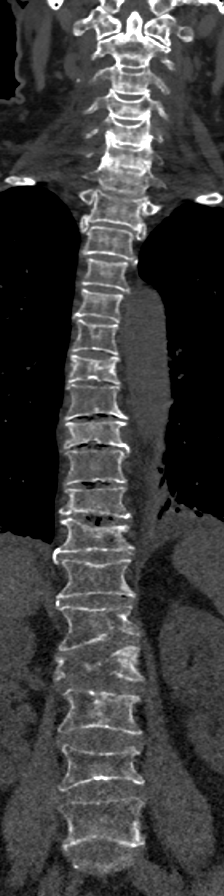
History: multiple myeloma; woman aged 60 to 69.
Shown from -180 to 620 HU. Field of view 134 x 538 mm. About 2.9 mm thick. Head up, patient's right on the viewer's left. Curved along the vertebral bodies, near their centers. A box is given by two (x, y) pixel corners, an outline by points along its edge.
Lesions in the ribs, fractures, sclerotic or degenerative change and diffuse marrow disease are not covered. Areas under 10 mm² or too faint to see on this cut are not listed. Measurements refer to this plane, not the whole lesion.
Coronal reconstruction of a spine CT, standard (polyenergetic) image; low-dose technique without contrast.
The image shows C1 to L5.
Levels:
C1: (73, 7)-(192, 46)
C2: (93, 11)-(173, 69)
C3: (93, 66)-(169, 94)
C4: (85, 90)-(167, 119)
C5: (86, 116)-(162, 146)
C6: (85, 139)-(162, 169)
C7: (83, 161)-(165, 195)
T1: (88, 192)-(142, 229)
T2: (83, 227)-(133, 259)
T3: (82, 259)-(127, 290)
T4: (75, 290)-(122, 321)
T5: (72, 320)-(117, 353)
T6: (69, 356)-(119, 383)
T7: (65, 385)-(124, 418)
T8: (64, 421)-(128, 448)
T9: (65, 449)-(125, 483)
T10: (59, 487)-(130, 517)
T11: (53, 518)-(133, 558)
T12: (55, 559)-(134, 597)
L1: (58, 606)-(139, 650)
L2: (56, 646)-(143, 681)
L3: (59, 689)-(141, 733)
L4: (58, 745)-(143, 790)
L5: (61, 797)-(143, 846)
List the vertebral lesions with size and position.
Focal lytic lesion, 15 mm, at (117, 43)-(141, 50). 8 mm focal lytic lesion, at (125, 61)-(138, 65). Focal lytic lesion, 6 mm, at (141, 100)-(148, 108). Focal lytic lesion, 6 mm, at (89, 241)-(96, 249). Focal lytic lesion, 9 mm, at (112, 269)-(120, 281). Focal lytic lesion, 10 mm, in 2 parts (size of the first), (107, 301)-(114, 316) and (86, 304)-(91, 311). 10 mm focal lytic lesion, at (83, 327)-(90, 342). Focal lytic lesion, 7 mm, at (76, 367)-(85, 375). 16 mm focal lytic lesion, at (95, 456)-(117, 476). Focal lytic lesion, 9 mm, at (104, 536)-(117, 547). Focal lytic lesion, 15 mm, at (72, 692)-(92, 713).
Summary: eleven focal lytic lesions.